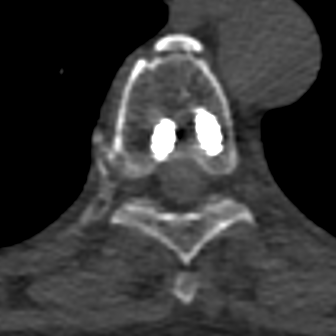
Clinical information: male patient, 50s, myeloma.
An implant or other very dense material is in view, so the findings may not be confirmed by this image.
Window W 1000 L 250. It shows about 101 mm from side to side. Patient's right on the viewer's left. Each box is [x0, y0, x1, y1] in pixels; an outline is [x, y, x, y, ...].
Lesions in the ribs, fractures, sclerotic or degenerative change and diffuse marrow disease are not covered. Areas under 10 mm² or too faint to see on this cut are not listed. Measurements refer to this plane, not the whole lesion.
Axial CT slice, enlarged on the vertebra, standard (polyenergetic) image; low-dose, no contrast.
Thoracic spine.
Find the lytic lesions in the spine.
No lytic lesion was outlined on this cut.